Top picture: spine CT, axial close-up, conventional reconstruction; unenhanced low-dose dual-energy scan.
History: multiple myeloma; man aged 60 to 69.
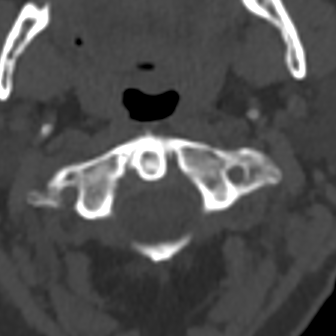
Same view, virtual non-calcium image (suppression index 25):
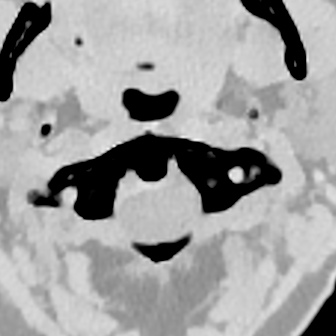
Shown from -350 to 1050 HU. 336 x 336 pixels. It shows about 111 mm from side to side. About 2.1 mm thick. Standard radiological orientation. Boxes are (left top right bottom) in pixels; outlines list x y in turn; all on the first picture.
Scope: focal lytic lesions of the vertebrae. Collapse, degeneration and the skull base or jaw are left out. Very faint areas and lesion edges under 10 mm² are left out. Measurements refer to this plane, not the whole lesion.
Levels in the slice: C1 and C2.
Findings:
No focal lytic lesion is marked on this image.